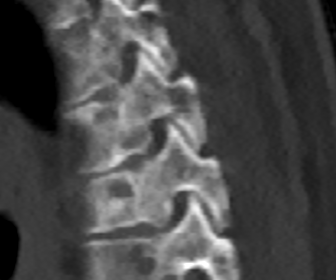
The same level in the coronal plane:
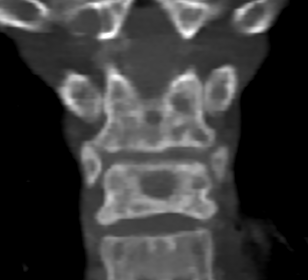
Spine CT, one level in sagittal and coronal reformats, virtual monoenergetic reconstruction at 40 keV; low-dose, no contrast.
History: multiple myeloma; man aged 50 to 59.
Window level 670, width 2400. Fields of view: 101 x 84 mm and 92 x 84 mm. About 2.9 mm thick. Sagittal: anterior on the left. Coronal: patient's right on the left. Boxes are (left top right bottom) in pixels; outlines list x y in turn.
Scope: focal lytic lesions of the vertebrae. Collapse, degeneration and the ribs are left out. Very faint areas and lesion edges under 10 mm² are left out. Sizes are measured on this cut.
The pictures show the thoracic spine.
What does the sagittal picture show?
6 x 5 mm lytic lesion, at (112 181 131 196). 10 x 7 mm lytic lesion, at (123 245 153 276).
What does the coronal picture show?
7 x 4 mm lytic lesion, at (173 93 190 114). Lytic lesion, 4 x 3 mm, at (194 129 207 140). Lytic lesion, 11 x 8 mm, at (140 171 175 198). 4 x 3 mm lytic lesion, at (192 177 204 188).
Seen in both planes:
Sagittal (112 181 131 196) matches coronal (192 177 204 188); AP 6 mm, transverse 4 mm, craniocaudal 5 mm.